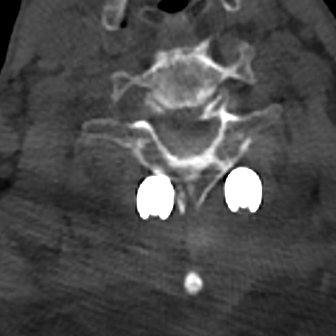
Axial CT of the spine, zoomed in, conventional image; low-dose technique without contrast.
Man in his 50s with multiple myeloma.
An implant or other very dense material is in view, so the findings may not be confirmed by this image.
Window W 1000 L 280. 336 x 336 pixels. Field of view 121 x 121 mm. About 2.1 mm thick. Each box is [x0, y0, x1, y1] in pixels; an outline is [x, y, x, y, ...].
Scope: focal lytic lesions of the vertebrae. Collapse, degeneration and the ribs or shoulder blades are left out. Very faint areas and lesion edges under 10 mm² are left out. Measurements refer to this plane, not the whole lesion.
Cervical spine.
Findings:
No lytic lesion was outlined on this cut.